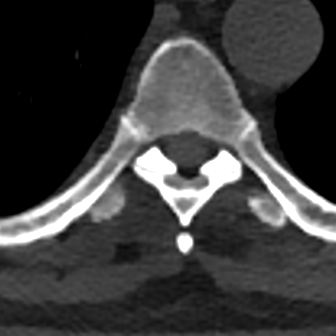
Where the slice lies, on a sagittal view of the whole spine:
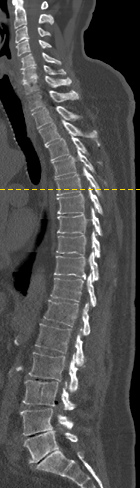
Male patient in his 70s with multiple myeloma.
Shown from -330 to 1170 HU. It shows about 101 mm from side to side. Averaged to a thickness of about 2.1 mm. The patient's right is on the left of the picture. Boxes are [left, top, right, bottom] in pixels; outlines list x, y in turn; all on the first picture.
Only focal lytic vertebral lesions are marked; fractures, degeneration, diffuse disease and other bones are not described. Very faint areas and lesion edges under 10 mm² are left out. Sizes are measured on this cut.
Top picture: axial CT of the spine, zoomed in, 40 keV virtual monoenergetic image; unenhanced low-dose dual-energy scan.
Levels in the slice: T6 and T7.
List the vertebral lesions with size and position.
No lytic lesion was outlined on this cut.